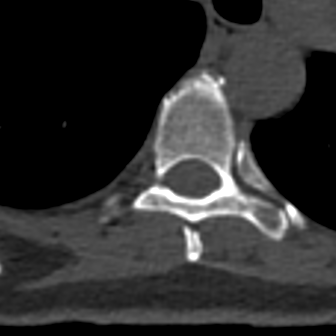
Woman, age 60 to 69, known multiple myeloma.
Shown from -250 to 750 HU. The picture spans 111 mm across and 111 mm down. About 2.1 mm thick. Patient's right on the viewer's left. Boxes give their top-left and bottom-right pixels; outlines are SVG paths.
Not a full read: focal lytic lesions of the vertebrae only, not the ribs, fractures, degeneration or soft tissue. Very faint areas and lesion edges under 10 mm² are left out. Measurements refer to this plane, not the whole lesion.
Axial CT of the spine, zoomed in, standard (polyenergetic) image; low-dose technique without contrast.
The slice lies in the thoracic spine.
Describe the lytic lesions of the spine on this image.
No focal lytic lesion is marked on this image.